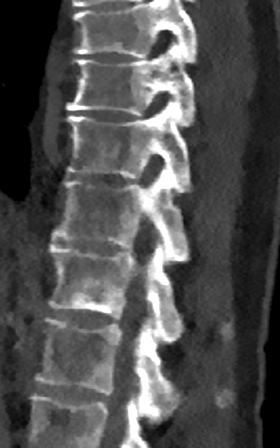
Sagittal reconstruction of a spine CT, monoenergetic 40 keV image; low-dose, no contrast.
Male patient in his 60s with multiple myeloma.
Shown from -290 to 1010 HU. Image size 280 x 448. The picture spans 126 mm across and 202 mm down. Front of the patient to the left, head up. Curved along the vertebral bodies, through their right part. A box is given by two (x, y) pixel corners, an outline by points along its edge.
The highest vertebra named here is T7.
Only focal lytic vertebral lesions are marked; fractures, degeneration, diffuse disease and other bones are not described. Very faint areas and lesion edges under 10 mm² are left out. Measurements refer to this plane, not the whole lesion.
The image shows T7 to L2.
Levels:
T7: (72, 0)-(194, 6)
T8: (74, 0)-(195, 62)
T9: (66, 44)-(195, 125)
T10: (68, 102)-(189, 192)
T11: (53, 170)-(189, 261)
T12: (49, 245)-(182, 342)
L1: (37, 319)-(178, 422)
L2: (28, 396)-(147, 447)
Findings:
14 by 7 mm osteolytic lesion, at (115, 130)-(130, 160). Osteolytic lesion, 9 by 4 mm, at (52, 348)-(60, 366). 10 by 8 mm osteolytic lesion, at (49, 409)-(69, 425).
Total: three osteolytic lesions. The largest measures 14 by 7 mm.